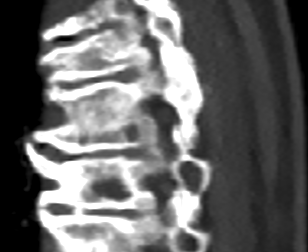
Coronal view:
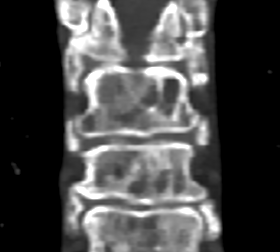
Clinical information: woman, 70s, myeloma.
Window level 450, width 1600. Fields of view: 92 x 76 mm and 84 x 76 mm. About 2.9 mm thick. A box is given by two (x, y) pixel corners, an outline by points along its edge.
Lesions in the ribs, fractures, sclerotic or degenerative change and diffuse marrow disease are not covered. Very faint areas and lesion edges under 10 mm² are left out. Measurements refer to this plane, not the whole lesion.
Two enlarged CT reformats of a vertebra, sagittal then coronal, virtual monoenergetic reconstruction at 40 keV; non-contrast, dual-layer spectral CT.
Region: thoracic spine.
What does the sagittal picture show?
0.6 x 0.4 cm lytic lesion, at (125, 125)-(138, 142). Lytic lesion, 1.2 x 0.8 cm, at (92, 175)-(129, 200).
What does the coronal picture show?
Lytic lesion, 0.6 x 0.4 cm, at (82, 115)-(95, 132). Lytic lesion, 1.1 x 0.9 cm, at (146, 79)-(178, 114). Lytic lesion, 0.9 x 0.4 cm, at (97, 164)-(123, 182). Lytic lesion, 0.6 x 0.4 cm, at (129, 177)-(146, 194). Lytic lesion, 0.6 x 0.3 cm, at (154, 174)-(165, 192). 0.6 x 0.4 cm lytic lesion, at (173, 173)-(185, 193).
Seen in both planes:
Sagittal (125, 125)-(138, 142) matches coronal (82, 115)-(95, 132); AP 4 mm, transverse 4 mm, craniocaudal 5 mm.
Sagittal (92, 175)-(129, 200) matches coronal (97, 164)-(123, 182); AP 11 mm, transverse 8 mm, craniocaudal 8 mm.